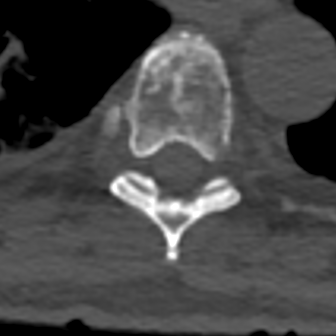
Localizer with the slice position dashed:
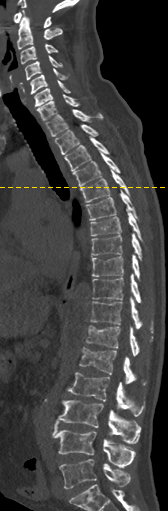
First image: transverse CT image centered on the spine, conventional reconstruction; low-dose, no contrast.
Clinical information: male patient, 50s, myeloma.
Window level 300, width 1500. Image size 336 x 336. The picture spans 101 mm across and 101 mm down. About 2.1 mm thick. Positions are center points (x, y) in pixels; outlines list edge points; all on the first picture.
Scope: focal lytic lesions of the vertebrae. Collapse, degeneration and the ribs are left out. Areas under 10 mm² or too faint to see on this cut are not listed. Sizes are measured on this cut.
Level: T5.
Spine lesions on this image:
18 x 12 mm lytic lesion, seen as 2 separate areas, of which the first was measured, outline (200, 66) (209, 66) (217, 77) (216, 80) (205, 82) (207, 88) (223, 86) (220, 117) (217, 121) (207, 122) (204, 126) (204, 100) (198, 96) (187, 99) (183, 95) (184, 82) (195, 85) (199, 82) and center (158, 103).
Summary: one lytic lesion.